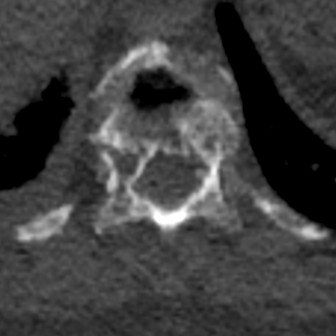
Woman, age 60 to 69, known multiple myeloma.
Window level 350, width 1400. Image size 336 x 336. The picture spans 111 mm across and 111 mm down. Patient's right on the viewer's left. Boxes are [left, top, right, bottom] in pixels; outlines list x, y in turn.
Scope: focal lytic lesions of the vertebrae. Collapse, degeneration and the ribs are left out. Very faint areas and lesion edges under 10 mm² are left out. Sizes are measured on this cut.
Transverse CT image centered on the spine, standard (polyenergetic) image; unenhanced low-dose dual-energy scan.
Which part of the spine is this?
Thoracic spine.
The slice cuts parts of T11 and T12.
The vertebra's cross-section is at [92, 98, 239, 233].
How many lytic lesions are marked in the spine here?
One lytic lesion.
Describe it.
- 0.8 x 0.6 cm lytic lesion, in 2 parts (size of the first), [116, 154, 136, 174] and [190, 155, 203, 168].